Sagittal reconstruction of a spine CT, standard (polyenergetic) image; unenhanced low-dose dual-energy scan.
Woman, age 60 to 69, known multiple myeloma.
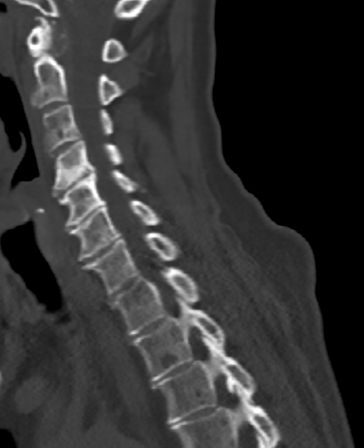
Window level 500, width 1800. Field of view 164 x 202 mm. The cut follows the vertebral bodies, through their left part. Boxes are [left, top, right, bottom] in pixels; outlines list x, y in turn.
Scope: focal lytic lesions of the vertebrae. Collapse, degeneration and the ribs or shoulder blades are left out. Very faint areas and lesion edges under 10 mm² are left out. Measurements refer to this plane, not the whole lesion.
Vertebrae in view: C1 to T4.
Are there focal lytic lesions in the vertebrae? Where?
Lytic lesion, 8 mm, at [161, 353, 176, 367].
Summary: one lytic lesion.